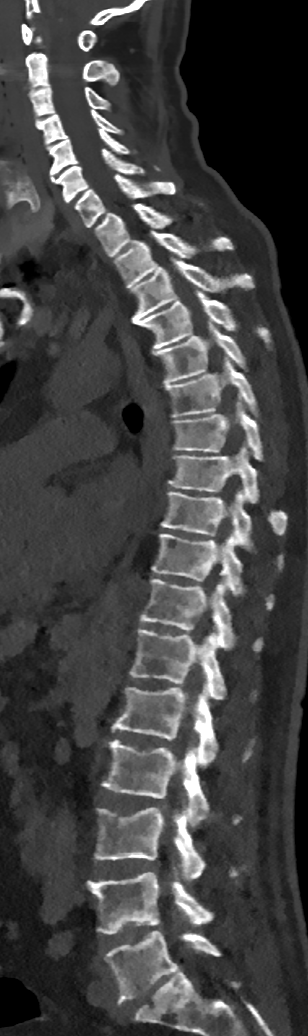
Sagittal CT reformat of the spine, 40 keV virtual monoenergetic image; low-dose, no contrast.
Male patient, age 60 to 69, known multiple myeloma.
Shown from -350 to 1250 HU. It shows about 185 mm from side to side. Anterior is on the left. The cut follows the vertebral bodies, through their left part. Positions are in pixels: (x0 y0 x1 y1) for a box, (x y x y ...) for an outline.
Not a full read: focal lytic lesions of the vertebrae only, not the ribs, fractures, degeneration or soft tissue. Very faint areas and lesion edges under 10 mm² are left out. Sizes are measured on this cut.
Vertebrae in view: C1 to L5.
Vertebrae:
C1: (22 24 95 50); C2: (26 53 119 86); C3: (29 86 109 116); C4: (35 110 122 143); C5: (49 129 130 179); C6: (53 150 143 202); C7: (74 175 174 226); T1: (94 204 169 256); T2: (115 231 232 286); T3: (133 261 254 320); T4: (135 294 269 348); T5: (154 325 245 382); T6: (166 362 257 416); T7: (174 402 262 458); T8: (169 448 285 533); T9: (161 493 251 548); T10: (153 535 270 603); T11: (141 580 261 650); T12: (130 630 256 699); L1: (112 687 250 765); L2: (102 741 238 826); L3: (94 808 234 879); L4: (87 873 212 933); L5: (105 931 220 1000)
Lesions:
- 8 x 4 mm focal lytic lesion, at (81 210 94 217).
- 7 x 4 mm focal lytic lesion, at (120 262 129 272).
- 10 x 5 mm focal lytic lesion, at (145 294 158 305).
- 5 x 3 mm focal lytic lesion, at (156 276 160 283).
- 11 x 6 mm focal lytic lesion, at (157 316 171 329).
- 12 x 8 mm focal lytic lesion, at (174 357 188 373).
- 9 x 5 mm focal lytic lesion, at (185 348 197 356).
- 12 x 11 mm focal lytic lesion, at (177 394 196 412).
- 9 x 4 mm focal lytic lesion, at (203 461 217 467).
- 13 x 8 mm focal lytic lesion, at (171 507 187 523).
- 8 x 4 mm focal lytic lesion, at (157 560 166 569).
- 7 x 5 mm focal lytic lesion, at (167 539 176 547).
- 13 x 10 mm focal lytic lesion, in 2 parts (size of the first), (145 658 165 674) and (143 646 150 651).
- 12 x 8 mm focal lytic lesion, at (105 820 117 837).
- 25 x 11 mm focal lytic lesion, at (104 883 141 902).
- 6 x 5 mm focal lytic lesion, at (161 959 169 968).